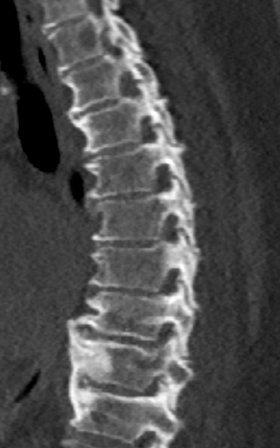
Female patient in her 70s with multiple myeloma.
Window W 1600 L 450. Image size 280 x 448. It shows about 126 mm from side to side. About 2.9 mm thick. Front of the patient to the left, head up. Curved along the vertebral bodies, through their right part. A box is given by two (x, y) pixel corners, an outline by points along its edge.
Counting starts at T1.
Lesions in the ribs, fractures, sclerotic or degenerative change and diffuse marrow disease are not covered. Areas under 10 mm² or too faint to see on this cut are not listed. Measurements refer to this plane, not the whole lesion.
Sagittal CT reformat of the spine, conventional image; low-dose technique without contrast.
Levels shown: T1 to T11.
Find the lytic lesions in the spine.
[{"label": "focal osteolytic lesion", "size": "1.0 x 0.7 cm", "location": "(80, 27)-(94, 49)", "density": "attenuation near 80 HU"},
{"label": "focal osteolytic lesion", "size": "1.8 x 0.8 cm", "location": "outline (103, 64) (108, 64) (111, 67) (103, 73) (102, 82) (95, 82) (92, 84) (92, 87) (88, 87) (85, 83) (76, 82) (76, 80) (82, 76) (80, 73) (94, 71) (95, 68) (100, 67)", "density": "attenuation near 150 HU"},
{"label": "focal osteolytic lesion", "size": "0.8 x 0.6 cm", "location": "seen as 2 separate areas, of which the first was measured, (121, 166)-(135, 181) and (111, 161)-(119, 173)"},
{"label": "focal osteolytic lesion", "size": "0.6 x 0.4 cm", "location": "(135, 361)-(146, 371)"},
{"label": "focal osteolytic lesion", "size": "0.7 x 0.4 cm", "location": "(91, 413)-(105, 422)"}]